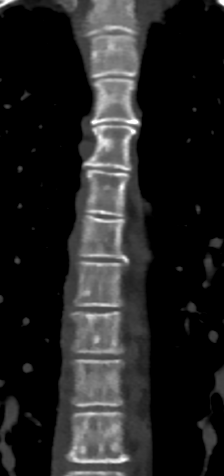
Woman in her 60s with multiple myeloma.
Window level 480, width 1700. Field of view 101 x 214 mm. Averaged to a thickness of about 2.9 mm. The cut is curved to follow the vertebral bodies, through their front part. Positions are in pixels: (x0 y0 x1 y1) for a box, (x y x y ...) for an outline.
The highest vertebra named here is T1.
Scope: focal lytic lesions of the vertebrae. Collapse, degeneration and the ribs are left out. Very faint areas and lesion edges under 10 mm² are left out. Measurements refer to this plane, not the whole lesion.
Coronal CT reformat of the spine, 40 keV virtual monoenergetic image; low-dose technique without contrast.
The image shows T1 to T11.
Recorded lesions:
Focal lytic lesion, 5 x 3 mm, at (105 234 115 241).
In all, one focal lytic lesion on this image.